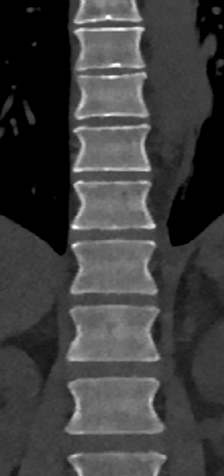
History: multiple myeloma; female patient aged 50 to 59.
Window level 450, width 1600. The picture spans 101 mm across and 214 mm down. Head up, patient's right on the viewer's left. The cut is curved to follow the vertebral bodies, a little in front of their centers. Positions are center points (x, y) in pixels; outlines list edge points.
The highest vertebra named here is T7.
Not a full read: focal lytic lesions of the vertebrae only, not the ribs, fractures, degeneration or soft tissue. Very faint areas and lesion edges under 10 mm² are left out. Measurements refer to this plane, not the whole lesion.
Coronal reconstruction of a spine CT, 40 keV virtual monoenergetic image; unenhanced low-dose dual-energy scan.
Vertebrae in view: T7 to L3.
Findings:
Focal lytic lesion, 4 by 3 mm, at center (93, 11).
Total: one focal lytic lesion.